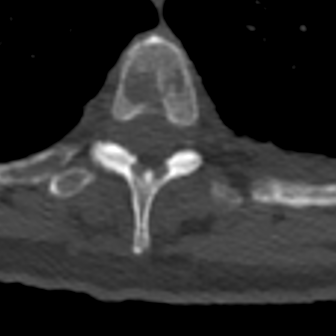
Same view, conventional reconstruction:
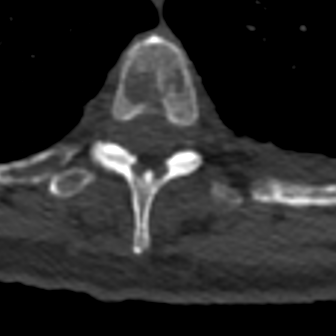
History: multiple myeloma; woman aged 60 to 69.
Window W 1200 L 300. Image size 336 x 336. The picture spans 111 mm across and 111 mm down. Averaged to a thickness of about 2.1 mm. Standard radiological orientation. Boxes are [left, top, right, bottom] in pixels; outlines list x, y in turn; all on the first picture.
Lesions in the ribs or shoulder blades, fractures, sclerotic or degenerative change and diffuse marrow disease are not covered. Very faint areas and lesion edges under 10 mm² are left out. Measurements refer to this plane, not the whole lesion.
First image: spine CT, axial close-up, monoenergetic 80 keV image; low-dose technique without contrast.
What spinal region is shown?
Thoracic spine.
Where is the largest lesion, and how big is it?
Lytic lesion, 15 x 11 mm, at [125, 72, 160, 107].
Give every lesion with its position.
Lytic lesion, 15 x 11 mm, at [125, 72, 160, 107].
Lytic lesion, 7 x 3 mm, at [173, 70, 183, 91].